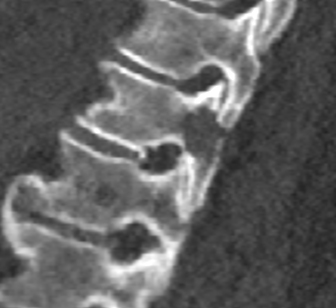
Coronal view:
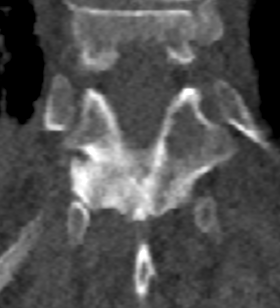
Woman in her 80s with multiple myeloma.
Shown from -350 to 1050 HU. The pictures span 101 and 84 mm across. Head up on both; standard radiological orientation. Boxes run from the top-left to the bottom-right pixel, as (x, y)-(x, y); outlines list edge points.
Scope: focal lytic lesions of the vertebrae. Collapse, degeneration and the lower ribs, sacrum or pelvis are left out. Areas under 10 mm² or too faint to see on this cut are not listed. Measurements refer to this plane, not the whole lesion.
Spine CT, one level in sagittal and coronal reformats, conventional image; low-dose, no contrast.
The pictures show the thoracic and lumbar spine.
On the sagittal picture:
1.6 x 1.2 cm osteolytic lesion, outline (202, 108) (212, 114) (215, 123) (228, 134) (215, 139) (208, 160) (204, 159) (204, 153) (194, 152) (188, 147) (185, 131) (179, 125) (179, 121) (186, 114) (196, 113); about 60 HU inside.
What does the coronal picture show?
- 1.6 x 1.1 cm osteolytic lesion, at (168, 105)-(203, 158); about 70 HU inside.
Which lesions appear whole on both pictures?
The lesion at (179, 108)-(228, 160) (sagittal) is the one at (168, 105)-(203, 158) (coronal): 15 mm front to back, 11 mm side to side, 16 mm tall.